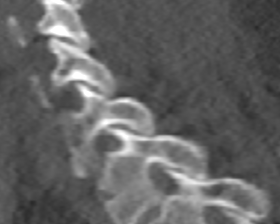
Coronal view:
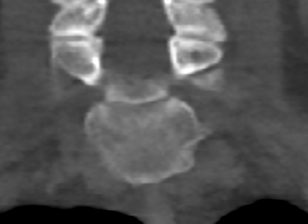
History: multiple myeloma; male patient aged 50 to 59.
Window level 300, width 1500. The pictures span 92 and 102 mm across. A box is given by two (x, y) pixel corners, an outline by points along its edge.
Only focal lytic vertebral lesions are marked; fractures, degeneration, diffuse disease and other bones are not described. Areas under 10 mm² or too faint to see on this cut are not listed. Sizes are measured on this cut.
Spine CT, one level in sagittal and coronal reformats, conventional reconstruction; low-dose technique without contrast.
The pictures show the cervical and thoracic spine.
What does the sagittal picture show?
Focal lytic lesion, 8 x 4 mm, at (69, 124)-(82, 146).
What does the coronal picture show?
Focal lytic lesion, 8 x 6 mm, at (173, 118)-(194, 139).
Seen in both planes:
Sagittal (69, 124)-(82, 146) matches coronal (173, 118)-(194, 139).